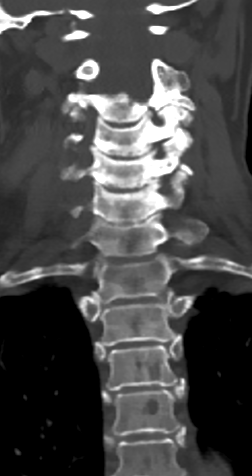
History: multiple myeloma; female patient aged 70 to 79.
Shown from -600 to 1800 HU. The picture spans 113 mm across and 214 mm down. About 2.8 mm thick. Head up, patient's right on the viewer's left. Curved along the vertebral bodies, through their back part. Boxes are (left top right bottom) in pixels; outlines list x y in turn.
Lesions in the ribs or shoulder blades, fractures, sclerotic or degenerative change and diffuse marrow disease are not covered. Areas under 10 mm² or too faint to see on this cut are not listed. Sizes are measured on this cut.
Spine CT, coronal reformat, 40 keV virtual monoenergetic image; low-dose, no contrast.
Vertebrae in view: C1 to T5.
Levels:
C1: (63 27 167 40)
C2: (75 60 189 88)
C3: (62 89 194 121)
C4: (67 105 191 155)
C5: (62 140 192 187)
C6: (70 173 185 223)
C7: (71 217 208 256)
T1: (96 255 171 302)
T2: (102 303 173 346)
T3: (106 346 175 389)
T4: (112 390 177 434)
T5: (112 439 184 475)
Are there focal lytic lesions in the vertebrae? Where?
Lytic lesion, 5 mm, at (130 232 138 241).
Lytic lesion, 4 mm, at (151 262 160 268).
Lytic lesion, 7 mm, at (149 363 158 378).
Lytic lesion, 7 mm, at (145 400 156 414).